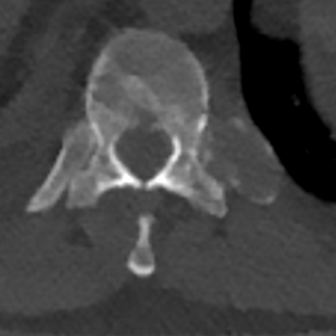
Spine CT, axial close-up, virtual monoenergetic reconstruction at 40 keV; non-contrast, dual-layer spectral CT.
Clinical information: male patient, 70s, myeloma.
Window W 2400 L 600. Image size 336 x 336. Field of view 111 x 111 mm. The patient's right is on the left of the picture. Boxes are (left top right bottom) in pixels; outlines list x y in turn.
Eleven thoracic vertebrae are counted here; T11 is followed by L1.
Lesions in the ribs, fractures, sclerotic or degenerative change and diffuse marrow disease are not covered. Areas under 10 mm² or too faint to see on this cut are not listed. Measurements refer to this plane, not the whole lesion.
Thoracic spine.
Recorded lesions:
No lytic lesion is recorded on this cut.